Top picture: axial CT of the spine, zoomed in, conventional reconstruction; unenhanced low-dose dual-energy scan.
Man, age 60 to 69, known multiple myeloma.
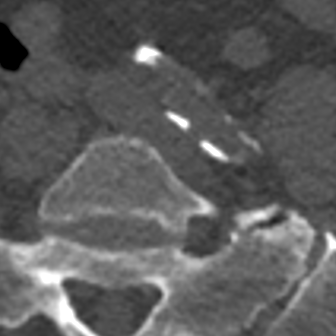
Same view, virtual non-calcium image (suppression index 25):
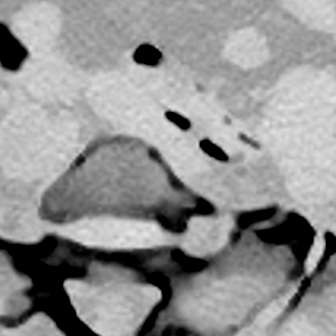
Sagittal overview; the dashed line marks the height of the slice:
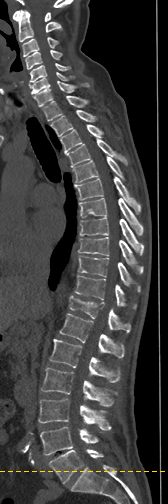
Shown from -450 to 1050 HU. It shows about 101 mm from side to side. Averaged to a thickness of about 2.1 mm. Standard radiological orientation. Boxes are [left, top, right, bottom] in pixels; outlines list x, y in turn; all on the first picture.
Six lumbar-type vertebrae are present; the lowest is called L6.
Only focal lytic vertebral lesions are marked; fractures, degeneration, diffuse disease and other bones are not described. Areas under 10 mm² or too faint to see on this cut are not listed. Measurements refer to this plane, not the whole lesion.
Level: L6.
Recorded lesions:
No focal lytic lesion is marked on this image.